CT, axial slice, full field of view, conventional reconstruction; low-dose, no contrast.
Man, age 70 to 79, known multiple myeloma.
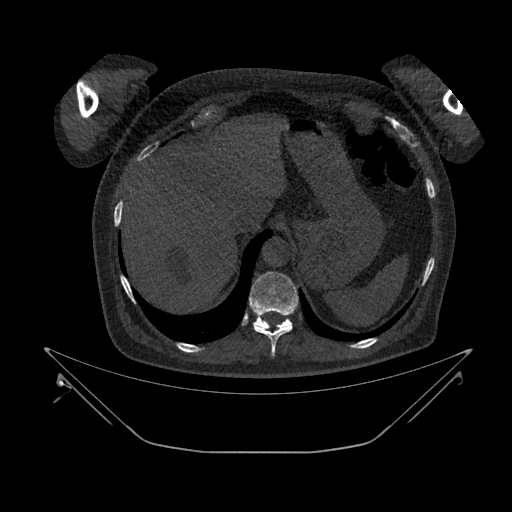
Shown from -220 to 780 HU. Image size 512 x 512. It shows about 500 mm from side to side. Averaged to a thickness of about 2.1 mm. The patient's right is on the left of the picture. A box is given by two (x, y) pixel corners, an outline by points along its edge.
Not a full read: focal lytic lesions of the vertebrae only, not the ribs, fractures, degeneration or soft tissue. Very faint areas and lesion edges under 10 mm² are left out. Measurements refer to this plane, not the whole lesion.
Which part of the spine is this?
Thoracic spine.
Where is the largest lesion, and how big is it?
No lytic lesion was outlined on this cut.